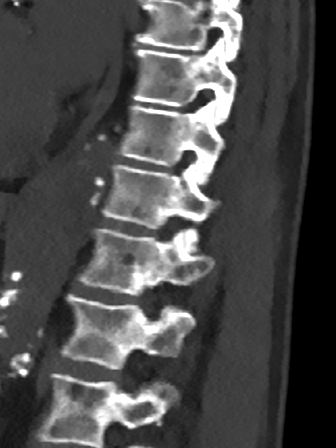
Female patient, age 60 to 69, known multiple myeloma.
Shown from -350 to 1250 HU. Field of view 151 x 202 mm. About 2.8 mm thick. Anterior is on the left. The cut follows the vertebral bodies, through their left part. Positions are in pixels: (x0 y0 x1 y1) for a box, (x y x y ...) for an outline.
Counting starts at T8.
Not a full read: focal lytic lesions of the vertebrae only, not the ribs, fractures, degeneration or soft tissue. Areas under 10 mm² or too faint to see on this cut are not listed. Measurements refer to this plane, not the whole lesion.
Sagittal reconstruction of a spine CT, virtual monoenergetic reconstruction at 40 keV; non-contrast, dual-layer spectral CT.
The image shows T8 to L2.
Levels:
T8: (136 0 241 59); T9: (134 40 235 123); T10: (120 102 223 182); T11: (103 164 214 250); T12: (80 229 212 295); L1: (61 296 194 367); L2: (39 374 173 447)
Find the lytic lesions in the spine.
Focal osteolytic lesion, 5 x 4 mm, at (190 29 198 38).
Focal osteolytic lesion, 5 x 3 mm, at (192 201 202 208).
Focal osteolytic lesion, 6 x 5 mm, at (122 253 133 264).
Focal osteolytic lesion, 6 x 5 mm, at (71 384 82 396).